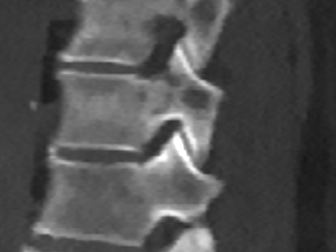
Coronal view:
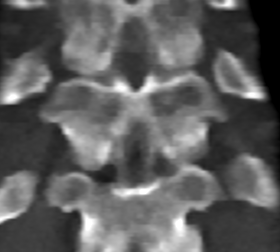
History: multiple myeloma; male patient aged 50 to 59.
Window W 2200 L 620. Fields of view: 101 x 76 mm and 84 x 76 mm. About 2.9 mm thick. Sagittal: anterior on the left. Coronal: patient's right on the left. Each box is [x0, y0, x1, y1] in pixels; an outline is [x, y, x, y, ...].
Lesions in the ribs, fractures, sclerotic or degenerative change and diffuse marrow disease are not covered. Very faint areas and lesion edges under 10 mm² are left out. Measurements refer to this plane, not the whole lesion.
Two enlarged CT reformats of a vertebra, sagittal then coronal, virtual monoenergetic reconstruction at 40 keV; unenhanced low-dose dual-energy scan.
The pictures show the thoracic spine.
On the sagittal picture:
- 8 by 6 mm focal lytic lesion, outline [189, 89, 200, 90, 208, 95, 203, 107, 191, 107, 184, 101, 183, 92].
- 6 by 5 mm focal lytic lesion, at [177, 182, 195, 197].
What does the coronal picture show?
- 8 by 5 mm focal lytic lesion, outline [187, 86, 194, 87, 201, 94, 197, 103, 183, 103, 176, 98, 176, 92].
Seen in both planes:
The lesion at [183, 89, 208, 107] (sagittal) is the one at [176, 86, 201, 103] (coronal): 8 mm front to back, 8 mm side to side, 6 mm tall.